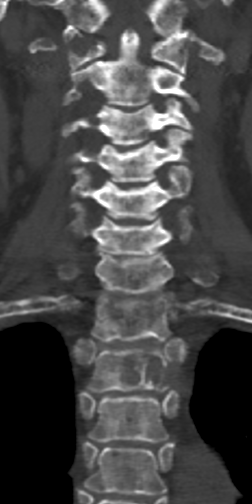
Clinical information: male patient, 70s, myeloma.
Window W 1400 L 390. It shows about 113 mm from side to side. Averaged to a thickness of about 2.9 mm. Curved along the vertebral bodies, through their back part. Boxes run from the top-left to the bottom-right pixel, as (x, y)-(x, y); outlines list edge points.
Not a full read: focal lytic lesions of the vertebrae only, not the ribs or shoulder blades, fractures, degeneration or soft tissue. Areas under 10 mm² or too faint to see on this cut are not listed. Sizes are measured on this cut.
Spine CT, coronal reformat, conventional image; low-dose technique without contrast.
Vertebrae in view: C1 to T4.
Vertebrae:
C1: (28, 25)-(224, 72)
C2: (63, 34)-(196, 108)
C3: (60, 98)-(192, 144)
C4: (74, 130)-(192, 181)
C5: (71, 166)-(191, 219)
C6: (70, 207)-(192, 254)
C7: (58, 252)-(216, 293)
T1: (91, 295)-(170, 341)
T2: (89, 349)-(168, 392)
T3: (89, 396)-(168, 442)
T4: (84, 447)-(166, 494)
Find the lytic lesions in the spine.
[{"label": "lytic lesion", "size": "13 mm", "location": "outline (75, 35) (93, 42) (94, 48) (83, 55) (67, 48) (67, 45)"},
{"label": "lytic lesion", "size": "14 mm", "location": "outline (152, 356) (156, 356) (159, 359) (159, 378) (164, 382) (163, 384) (154, 383) (147, 378) (147, 365)"},
{"label": "lytic lesion", "size": "5 mm", "location": "(95, 430)-(105, 437)"}]